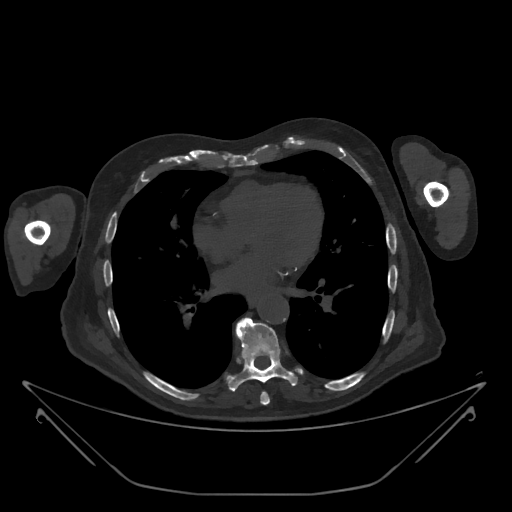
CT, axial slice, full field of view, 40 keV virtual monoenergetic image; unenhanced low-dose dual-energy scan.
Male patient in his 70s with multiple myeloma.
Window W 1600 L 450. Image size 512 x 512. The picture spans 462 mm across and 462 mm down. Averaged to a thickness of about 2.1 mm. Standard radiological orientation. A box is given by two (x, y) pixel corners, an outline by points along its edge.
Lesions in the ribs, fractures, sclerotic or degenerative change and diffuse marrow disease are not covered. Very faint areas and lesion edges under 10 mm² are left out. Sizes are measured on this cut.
The slice lies in the thoracic spine.
Vertebra: (228, 318)-(297, 390).
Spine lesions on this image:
No focal lytic lesion is marked on this image.